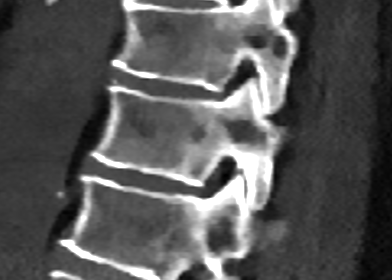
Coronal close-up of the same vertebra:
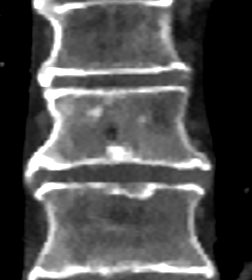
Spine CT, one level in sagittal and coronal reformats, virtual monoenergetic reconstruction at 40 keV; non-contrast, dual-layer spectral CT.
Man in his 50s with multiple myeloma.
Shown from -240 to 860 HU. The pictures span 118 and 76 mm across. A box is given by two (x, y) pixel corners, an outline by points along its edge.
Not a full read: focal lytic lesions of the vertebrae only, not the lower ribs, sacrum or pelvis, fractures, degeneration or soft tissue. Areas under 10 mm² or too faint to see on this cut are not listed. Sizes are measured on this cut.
Region: thoracic spine.
The pictures are centered on T11. Neighbors in view: T10 and T12.
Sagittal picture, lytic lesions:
| Label | Size on this cut | Position |
|---|---|---|
| osteolytic lesion | 1.0 x 0.5 cm | outline (133, 109) (138, 111) (136, 117) (139, 122) (155, 126) (155, 131) (150, 137) (142, 136) (125, 119) |
| osteolytic lesion | 0.5 x 0.4 cm | (188, 126)-(204, 141) |
| osteolytic lesion | 1.0 x 0.7 cm | (208, 222)-(233, 250) |
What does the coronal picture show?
| Label | Size on this cut | Position |
|---|---|---|
| osteolytic lesion | 1.1 x 0.6 cm | (73, 10)-(108, 31) |
| osteolytic lesion | 0.7 x 0.5 cm | (151, 102)-(168, 123) |
| osteolytic lesion | 1.0 x 0.4 cm | (109, 207)-(140, 221) |
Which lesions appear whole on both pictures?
The lesion at (125, 109)-(155, 137) (sagittal) is the one at (151, 102)-(168, 123) (coronal): 9 mm front to back, 5 mm side to side, 8 mm tall.